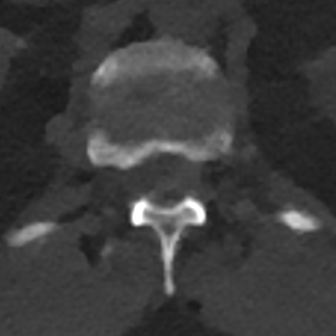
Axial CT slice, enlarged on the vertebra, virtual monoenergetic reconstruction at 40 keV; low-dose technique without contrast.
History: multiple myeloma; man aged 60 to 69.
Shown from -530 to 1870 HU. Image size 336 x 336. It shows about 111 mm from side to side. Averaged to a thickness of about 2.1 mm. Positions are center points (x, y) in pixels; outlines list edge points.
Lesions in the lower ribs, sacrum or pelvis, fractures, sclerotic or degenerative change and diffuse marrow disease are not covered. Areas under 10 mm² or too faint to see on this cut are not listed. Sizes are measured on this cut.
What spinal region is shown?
Thoracic and lumbar spine.
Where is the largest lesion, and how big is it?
No lytic lesion is recorded on this cut.